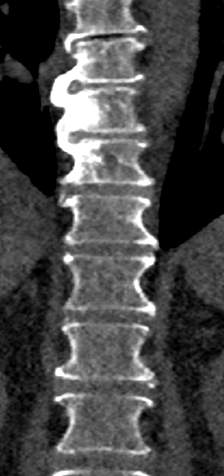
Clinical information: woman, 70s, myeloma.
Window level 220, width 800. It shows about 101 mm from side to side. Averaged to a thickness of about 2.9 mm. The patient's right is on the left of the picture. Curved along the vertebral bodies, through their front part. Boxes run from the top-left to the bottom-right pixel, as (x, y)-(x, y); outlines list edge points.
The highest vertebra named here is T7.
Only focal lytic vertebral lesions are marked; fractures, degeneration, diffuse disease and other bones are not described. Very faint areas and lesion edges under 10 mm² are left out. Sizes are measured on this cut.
Spine CT, coronal reformat, conventional image; unenhanced low-dose dual-energy scan.
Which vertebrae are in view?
The image shows T7 to L3.
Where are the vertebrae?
T7: (64, 0)-(145, 46)
T8: (51, 38)-(143, 93)
T9: (51, 87)-(143, 140)
T10: (58, 140)-(152, 184)
T11: (61, 195)-(156, 246)
T12: (64, 255)-(154, 314)
L1: (55, 323)-(154, 383)
L2: (55, 393)-(152, 454)
L3: (53, 470)-(148, 475)
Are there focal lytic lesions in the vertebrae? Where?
- Focal lytic lesion, partly visible, at (107, 0)-(122, 24); mean about 80 HU.
- Focal lytic lesion, 10 x 6 mm, at (105, 153)-(117, 173); mean about 60 HU.